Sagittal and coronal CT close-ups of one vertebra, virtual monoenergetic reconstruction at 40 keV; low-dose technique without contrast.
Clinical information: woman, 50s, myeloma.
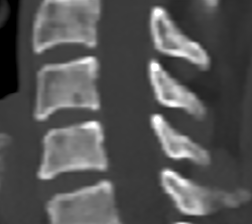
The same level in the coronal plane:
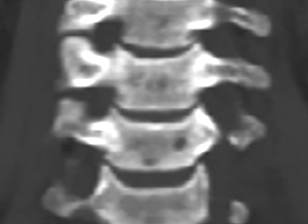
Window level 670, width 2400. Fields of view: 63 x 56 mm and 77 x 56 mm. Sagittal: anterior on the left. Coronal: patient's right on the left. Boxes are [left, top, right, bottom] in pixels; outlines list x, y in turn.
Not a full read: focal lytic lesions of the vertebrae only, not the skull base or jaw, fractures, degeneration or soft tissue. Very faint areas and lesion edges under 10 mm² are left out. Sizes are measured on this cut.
Region: cervical spine.
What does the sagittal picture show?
No focal lytic lesion is marked on this image.
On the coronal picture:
No lytic lesion was outlined on this cut.